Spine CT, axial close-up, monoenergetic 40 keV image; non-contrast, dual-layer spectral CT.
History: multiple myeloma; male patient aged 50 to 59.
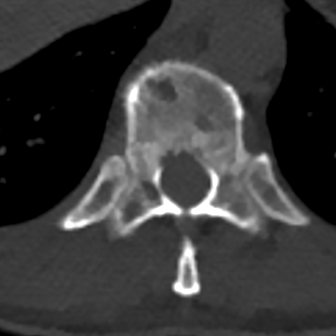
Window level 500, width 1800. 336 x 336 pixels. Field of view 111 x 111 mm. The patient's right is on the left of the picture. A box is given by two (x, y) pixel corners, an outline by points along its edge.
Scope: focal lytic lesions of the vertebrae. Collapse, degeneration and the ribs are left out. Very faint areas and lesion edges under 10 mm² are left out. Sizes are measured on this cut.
The slice lies in the thoracic spine.
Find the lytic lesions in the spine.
Lytic lesion, 7 x 4 mm, at (125, 200)-(138, 218). 7 x 4 mm lytic lesion, at (142, 182)-(157, 199). 10 x 6 mm lytic lesion, at (150, 79)-(177, 100). Lytic lesion, 5 x 3 mm, at (197, 115)-(210, 127).
Summary: four lytic lesions. Largest: 10 x 6 mm.